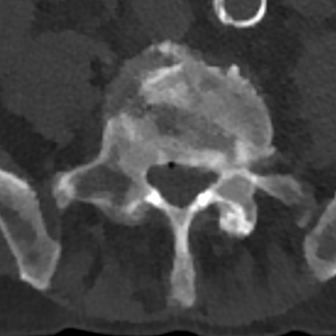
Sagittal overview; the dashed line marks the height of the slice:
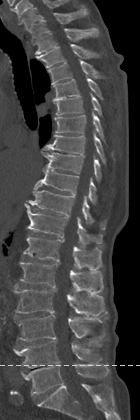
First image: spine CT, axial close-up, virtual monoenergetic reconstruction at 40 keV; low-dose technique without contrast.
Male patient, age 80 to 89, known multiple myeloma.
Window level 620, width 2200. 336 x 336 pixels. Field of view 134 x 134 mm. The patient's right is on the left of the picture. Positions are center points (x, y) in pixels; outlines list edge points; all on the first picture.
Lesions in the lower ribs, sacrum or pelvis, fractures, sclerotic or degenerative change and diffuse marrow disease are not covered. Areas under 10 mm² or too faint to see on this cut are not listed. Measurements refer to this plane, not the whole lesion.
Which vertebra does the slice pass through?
The slice cuts parts of L4 and L5.
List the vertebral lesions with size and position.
No focal lytic lesion is marked on this image.